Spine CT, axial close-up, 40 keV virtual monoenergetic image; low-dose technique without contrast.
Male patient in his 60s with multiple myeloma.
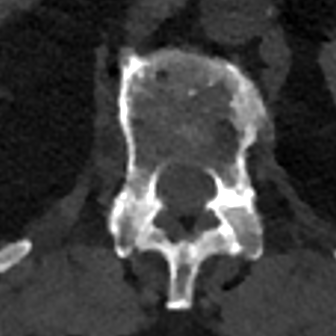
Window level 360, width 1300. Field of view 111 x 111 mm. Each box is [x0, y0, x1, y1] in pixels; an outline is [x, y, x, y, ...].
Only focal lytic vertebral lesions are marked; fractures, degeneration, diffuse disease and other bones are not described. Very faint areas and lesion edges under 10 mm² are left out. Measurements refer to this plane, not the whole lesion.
Thoracic and lumbar spine.
Levels in the slice: T12 and L1.
Vertebra: [109, 51, 264, 257].
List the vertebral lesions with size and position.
[{"label": "lytic lesion", "size": "41 by 35 mm", "location": "outline [188, 61, 187, 98, 217, 80, 229, 90, 229, 119, 238, 132, 238, 149, 234, 162, 220, 165, 220, 175, 207, 165, 195, 167, 190, 160, 181, 165, 168, 156, 153, 171, 135, 163, 132, 97, 139, 93, 142, 100, 150, 98, 144, 81, 171, 62]"}]